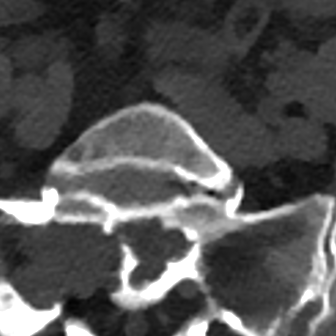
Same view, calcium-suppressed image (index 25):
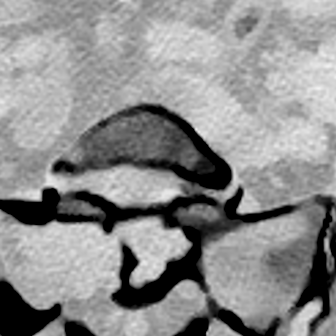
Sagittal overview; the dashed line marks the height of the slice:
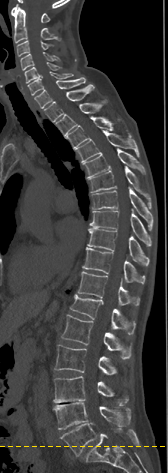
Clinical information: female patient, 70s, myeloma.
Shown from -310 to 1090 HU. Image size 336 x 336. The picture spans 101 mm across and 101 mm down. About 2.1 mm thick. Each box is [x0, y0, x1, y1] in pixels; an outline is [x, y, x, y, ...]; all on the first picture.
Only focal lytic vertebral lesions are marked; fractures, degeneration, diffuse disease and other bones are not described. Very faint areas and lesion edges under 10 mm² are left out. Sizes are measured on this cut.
Top picture: axial CT slice, enlarged on the vertebra, virtual monoenergetic reconstruction at 40 keV; non-contrast, dual-layer spectral CT.
This is L5.
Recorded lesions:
No focal lytic lesion is marked on this image.